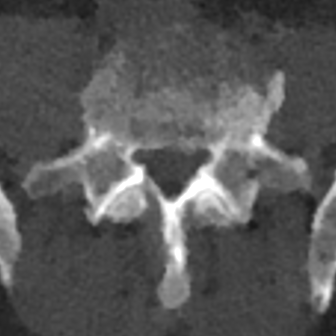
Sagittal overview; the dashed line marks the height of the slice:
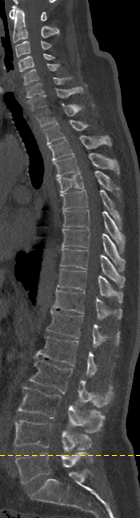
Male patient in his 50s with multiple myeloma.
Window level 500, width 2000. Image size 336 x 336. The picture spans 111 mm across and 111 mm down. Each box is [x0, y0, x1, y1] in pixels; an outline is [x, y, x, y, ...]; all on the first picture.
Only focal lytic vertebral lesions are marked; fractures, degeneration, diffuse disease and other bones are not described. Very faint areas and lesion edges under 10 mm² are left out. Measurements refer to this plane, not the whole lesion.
Top picture: transverse CT image centered on the spine, monoenergetic 40 keV image; non-contrast, dual-layer spectral CT.
Levels in the slice: L4 and L5.
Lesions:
No lytic lesion is recorded on this cut.